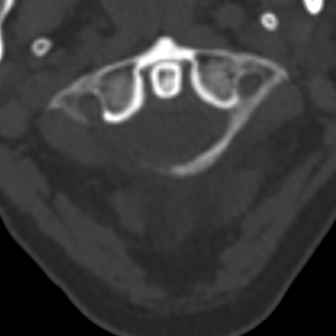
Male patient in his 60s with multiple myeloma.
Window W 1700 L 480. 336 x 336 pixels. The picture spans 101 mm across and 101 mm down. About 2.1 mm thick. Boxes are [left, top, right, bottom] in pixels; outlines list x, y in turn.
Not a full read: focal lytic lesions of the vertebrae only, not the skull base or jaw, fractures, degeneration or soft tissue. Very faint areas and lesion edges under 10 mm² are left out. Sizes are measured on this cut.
Spine CT, axial close-up, standard (polyenergetic) image; low-dose, no contrast.
Levels in the slice: C1 and C2.
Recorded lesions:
No lytic lesion is recorded on this cut.